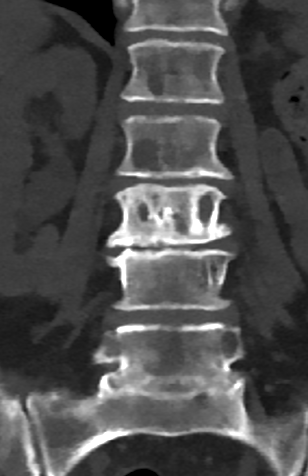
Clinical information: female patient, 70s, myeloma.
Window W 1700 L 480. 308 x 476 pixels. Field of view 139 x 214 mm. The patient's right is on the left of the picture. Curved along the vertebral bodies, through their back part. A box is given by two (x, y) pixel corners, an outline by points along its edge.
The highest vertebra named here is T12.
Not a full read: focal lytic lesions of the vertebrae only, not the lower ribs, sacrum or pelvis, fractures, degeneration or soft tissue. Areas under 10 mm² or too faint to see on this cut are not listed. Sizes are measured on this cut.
Coronal reconstruction of a spine CT, monoenergetic 40 keV image; unenhanced low-dose dual-energy scan.
Vertebrae in view: T12 to L5.
Levels:
T12: (124, 0)-(227, 34); L1: (122, 40)-(222, 102); L2: (117, 117)-(231, 177); L3: (106, 185)-(230, 246); L4: (106, 249)-(232, 310); L5: (94, 324)-(243, 385)
Findings:
Focal lytic lesion, 1.1 x 0.8 cm, at (148, 70)-(164, 94). 1.8 x 1.3 cm focal lytic lesion, in 2 parts (size of the first), (132, 138)-(162, 170) and (165, 144)-(175, 170). 1.2 x 0.6 cm focal lytic lesion, in 2 parts (size of the first), (200, 196)-(212, 220) and (176, 218)-(188, 231). 1.0 x 0.6 cm focal lytic lesion, at (222, 332)-(235, 352).
Summary: four focal lytic lesions. Largest: 1.8 x 1.3 cm.